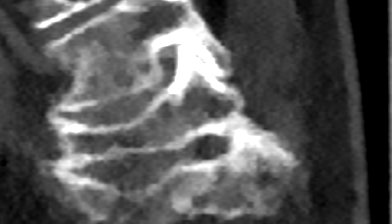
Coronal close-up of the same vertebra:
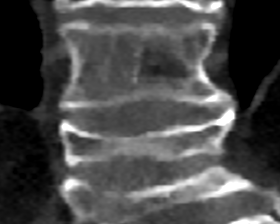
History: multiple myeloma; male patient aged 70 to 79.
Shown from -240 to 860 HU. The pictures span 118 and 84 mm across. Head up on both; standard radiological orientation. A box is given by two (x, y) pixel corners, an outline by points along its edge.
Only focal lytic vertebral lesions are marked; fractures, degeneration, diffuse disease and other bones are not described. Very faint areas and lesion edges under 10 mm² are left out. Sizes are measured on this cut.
Two enlarged CT reformats of a vertebra, sagittal then coronal, 40 keV virtual monoenergetic image; non-contrast, dual-layer spectral CT.
The pictures show the thoracic and lumbar spine.
The pictures are centered on T12. Also in view: T10, T11 and L1.
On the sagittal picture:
13 x 7 mm osteolytic lesion, at (132, 10)-(171, 41).
19 x 6 mm osteolytic lesion, at (78, 134)-(141, 152).
Partly shown osteolytic lesion, outline (119, 197) (138, 206) (147, 206) (146, 219) (140, 223) (98, 223) (110, 220) (111, 208).
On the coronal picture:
17 x 9 mm osteolytic lesion, at (137, 47)-(191, 78).
8 x 6 mm osteolytic lesion, at (186, 33)-(207, 57).
9 x 5 mm osteolytic lesion, at (69, 134)-(97, 152).
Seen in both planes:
Sagittal (78, 134)-(141, 152) matches coronal (69, 134)-(97, 152); AP 19 mm, transverse 8 mm, craniocaudal 6 mm.